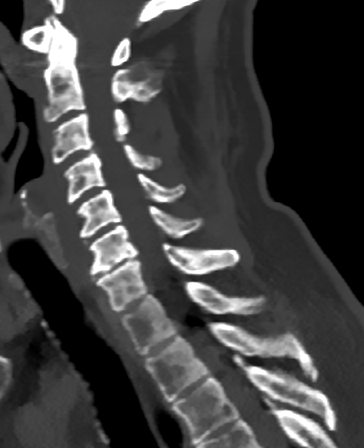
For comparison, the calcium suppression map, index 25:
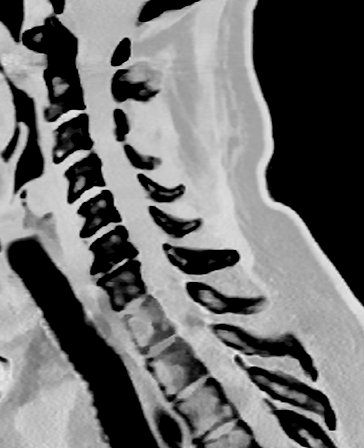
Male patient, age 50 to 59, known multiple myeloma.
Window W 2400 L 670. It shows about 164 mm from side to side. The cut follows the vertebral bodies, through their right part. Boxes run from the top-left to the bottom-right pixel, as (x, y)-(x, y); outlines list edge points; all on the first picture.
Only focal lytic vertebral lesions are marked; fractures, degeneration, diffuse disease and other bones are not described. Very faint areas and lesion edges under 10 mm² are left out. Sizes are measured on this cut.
Top picture: sagittal CT reformat of the spine, 40 keV virtual monoenergetic image; unenhanced low-dose dual-energy scan.
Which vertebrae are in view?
Levels shown: C1 to T4.
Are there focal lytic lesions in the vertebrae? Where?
8 mm osteolytic lesion, at (52, 78)-(67, 92).
14 mm osteolytic lesion, at (128, 318)-(149, 348).
14 mm osteolytic lesion, at (156, 360)-(184, 386).
16 mm osteolytic lesion, at (190, 393)-(219, 428).
Partly shown osteolytic lesion, at (228, 431)-(242, 447).